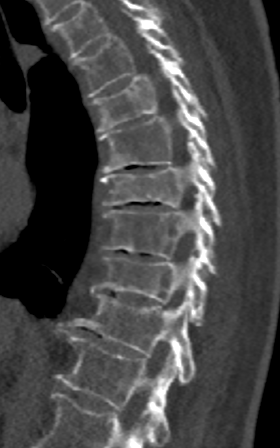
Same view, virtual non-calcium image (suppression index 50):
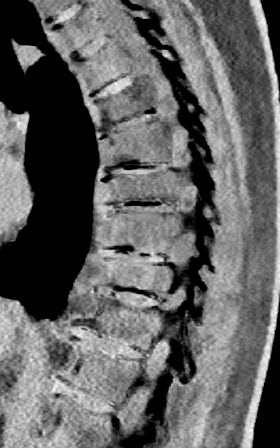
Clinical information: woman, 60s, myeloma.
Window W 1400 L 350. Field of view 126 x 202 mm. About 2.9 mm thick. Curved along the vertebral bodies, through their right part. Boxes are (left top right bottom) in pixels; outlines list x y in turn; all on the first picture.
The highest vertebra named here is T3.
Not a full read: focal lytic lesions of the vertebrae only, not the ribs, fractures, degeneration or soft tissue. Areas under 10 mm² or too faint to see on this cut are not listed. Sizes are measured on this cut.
Top picture: sagittal reconstruction of a spine CT, standard (polyenergetic) image; low-dose, no contrast.
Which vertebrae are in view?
Levels shown: T3 to L1.
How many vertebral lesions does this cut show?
Six osteolytic lesions.
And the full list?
- 0.9 x 0.8 cm osteolytic lesion, at (71 28 90 46).
- 1.0 x 0.5 cm osteolytic lesion, at (98 54 116 72).
- 1.1 x 0.6 cm osteolytic lesion, at (111 102 132 116).
- 0.6 x 0.3 cm osteolytic lesion, in 2 parts (size of the first), (164 242 172 253) and (168 226 176 234).
- 0.5 x 0.4 cm osteolytic lesion, at (160 278 168 287).
- Partly shown osteolytic lesion, at (47 428 69 447).